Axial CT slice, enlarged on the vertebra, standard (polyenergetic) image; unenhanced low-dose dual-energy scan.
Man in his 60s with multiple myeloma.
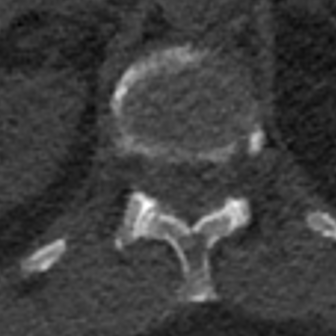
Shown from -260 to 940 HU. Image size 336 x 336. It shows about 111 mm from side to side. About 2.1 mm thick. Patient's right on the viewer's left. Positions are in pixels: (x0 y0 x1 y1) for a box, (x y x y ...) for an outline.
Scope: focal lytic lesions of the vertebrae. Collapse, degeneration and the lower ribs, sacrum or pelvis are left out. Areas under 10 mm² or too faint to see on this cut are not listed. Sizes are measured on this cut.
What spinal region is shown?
Region: thoracic and lumbar spine.
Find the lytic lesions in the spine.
No focal lytic lesion is marked on this image.